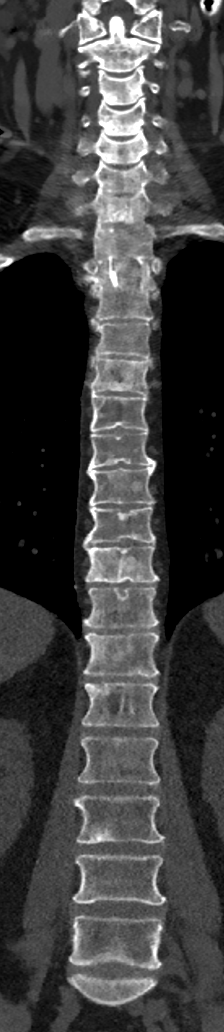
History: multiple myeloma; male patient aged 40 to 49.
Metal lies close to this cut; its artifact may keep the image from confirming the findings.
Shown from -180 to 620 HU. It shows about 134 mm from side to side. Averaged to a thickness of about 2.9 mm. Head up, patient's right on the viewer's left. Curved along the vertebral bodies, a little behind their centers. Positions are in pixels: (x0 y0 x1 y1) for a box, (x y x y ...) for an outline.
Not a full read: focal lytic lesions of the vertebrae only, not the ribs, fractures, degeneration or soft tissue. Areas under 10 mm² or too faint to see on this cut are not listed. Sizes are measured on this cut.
Spine CT, coronal reformat, 80 keV virtual monoenergetic image; low-dose, no contrast.
The image shows C1 to L5.
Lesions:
- Focal lytic lesion, 7 x 4 mm, at (105 613 116 621).
- Focal lytic lesion, 14 x 10 mm, at (104 693 120 714).